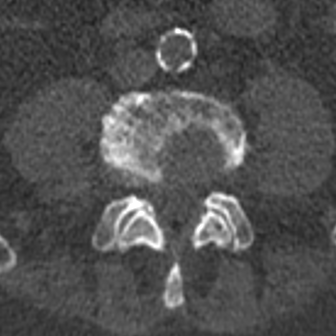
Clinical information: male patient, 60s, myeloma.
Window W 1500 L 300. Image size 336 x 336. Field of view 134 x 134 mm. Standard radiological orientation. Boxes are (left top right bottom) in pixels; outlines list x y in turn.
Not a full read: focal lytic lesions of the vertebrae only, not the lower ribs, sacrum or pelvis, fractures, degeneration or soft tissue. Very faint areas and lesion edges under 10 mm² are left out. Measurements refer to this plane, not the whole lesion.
Spine CT, axial close-up, conventional image; low-dose, no contrast.
Region: lumbar spine.
The vertebra's cross-section is at (102 89 247 308).
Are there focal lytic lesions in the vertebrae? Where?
6 x 4 mm focal osteolytic lesion, at (131 107 145 118). 7 x 5 mm focal osteolytic lesion, at (192 101 208 115).
Summary: two focal osteolytic lesions.